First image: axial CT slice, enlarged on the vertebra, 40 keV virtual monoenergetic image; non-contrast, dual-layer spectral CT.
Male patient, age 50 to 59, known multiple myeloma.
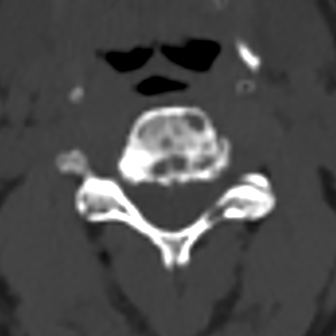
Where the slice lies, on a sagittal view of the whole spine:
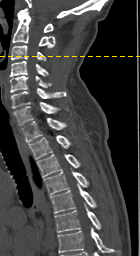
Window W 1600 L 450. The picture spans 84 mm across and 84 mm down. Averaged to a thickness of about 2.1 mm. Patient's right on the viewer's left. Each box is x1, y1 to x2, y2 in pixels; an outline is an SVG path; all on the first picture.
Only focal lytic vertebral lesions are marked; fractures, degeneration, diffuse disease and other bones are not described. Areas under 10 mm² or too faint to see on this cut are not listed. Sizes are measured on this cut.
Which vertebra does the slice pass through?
Level: C3.
Vertebra: x1=56 y1=108 x2=274 y2=267.
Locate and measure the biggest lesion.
Focal lytic lesion, 8 by 4 mm, at x1=154 y1=155 x2=184 y2=173.
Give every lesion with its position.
- Focal lytic lesion, 8 by 4 mm, at x1=154 y1=155 x2=184 y2=173.
- Focal lytic lesion, 5 by 3 mm, at x1=187 y1=115 x2=203 y2=130.